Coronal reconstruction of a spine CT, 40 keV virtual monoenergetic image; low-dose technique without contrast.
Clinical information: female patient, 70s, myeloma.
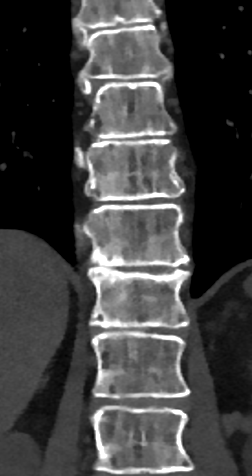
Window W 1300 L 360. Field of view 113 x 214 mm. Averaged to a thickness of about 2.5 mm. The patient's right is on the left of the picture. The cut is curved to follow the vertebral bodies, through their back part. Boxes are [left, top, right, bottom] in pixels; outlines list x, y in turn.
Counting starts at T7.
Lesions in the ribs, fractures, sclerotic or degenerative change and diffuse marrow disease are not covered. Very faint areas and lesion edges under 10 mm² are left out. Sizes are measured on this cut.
Vertebrae in view: T7 to L2.
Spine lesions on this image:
- Focal osteolytic lesion, 5 x 4 mm, at [91, 66, 99, 74].
- Focal osteolytic lesion, 8 x 3 mm, at [94, 114, 101, 131].
- Focal osteolytic lesion, 6 x 4 mm, at [94, 159, 102, 171].
- Focal osteolytic lesion, 8 x 3 mm, at [144, 175, 152, 190].
- Focal osteolytic lesion, 8 x 3 mm, at [102, 352, 108, 368].
- Focal osteolytic lesion, 4 x 3 mm, at [107, 425, 113, 433].